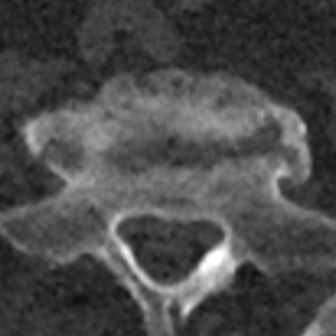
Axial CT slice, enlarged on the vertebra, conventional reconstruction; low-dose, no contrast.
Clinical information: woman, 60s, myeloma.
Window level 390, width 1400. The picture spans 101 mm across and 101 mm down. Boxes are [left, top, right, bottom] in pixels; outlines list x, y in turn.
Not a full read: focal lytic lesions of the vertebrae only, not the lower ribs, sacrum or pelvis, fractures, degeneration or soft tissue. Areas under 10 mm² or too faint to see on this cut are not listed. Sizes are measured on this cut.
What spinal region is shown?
Lumbar spine.
The slice passes through L5.
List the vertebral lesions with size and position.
No lytic lesion was outlined on this cut.